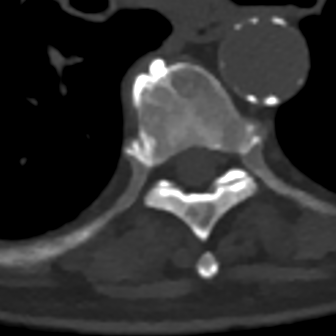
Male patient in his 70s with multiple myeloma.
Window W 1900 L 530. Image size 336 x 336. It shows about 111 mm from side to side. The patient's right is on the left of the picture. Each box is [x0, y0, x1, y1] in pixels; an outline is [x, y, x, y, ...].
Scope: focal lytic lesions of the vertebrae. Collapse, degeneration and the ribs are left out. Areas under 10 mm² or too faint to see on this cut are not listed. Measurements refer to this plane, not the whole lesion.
Transverse CT image centered on the spine, virtual monoenergetic reconstruction at 40 keV; unenhanced low-dose dual-energy scan.
Region: thoracic spine.
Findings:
No lytic lesion is recorded on this cut.